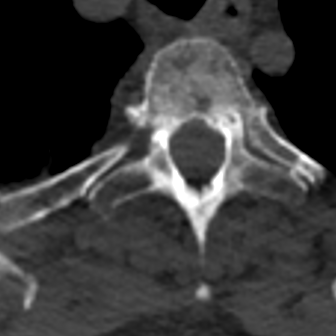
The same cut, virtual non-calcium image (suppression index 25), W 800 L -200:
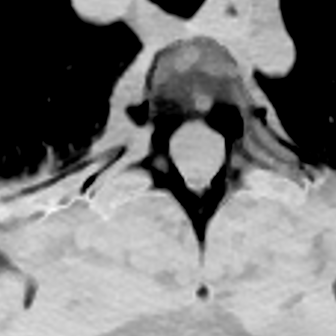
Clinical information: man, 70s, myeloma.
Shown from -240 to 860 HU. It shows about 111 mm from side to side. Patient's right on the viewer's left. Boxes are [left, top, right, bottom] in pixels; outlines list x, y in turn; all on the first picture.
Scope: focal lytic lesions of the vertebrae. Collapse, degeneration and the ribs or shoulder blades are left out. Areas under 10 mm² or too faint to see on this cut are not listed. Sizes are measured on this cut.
First image: axial CT of the spine, zoomed in, conventional image; non-contrast, dual-layer spectral CT.
Thoracic spine.
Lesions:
Osteolytic lesion, 7 x 5 mm, at [172, 54, 192, 68]. 6 x 5 mm osteolytic lesion, at [193, 96, 209, 112].
Summary: two osteolytic lesions.